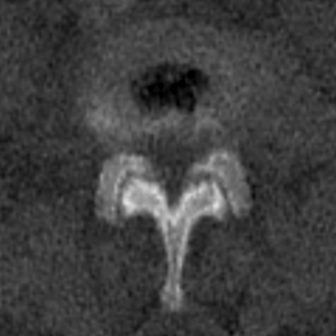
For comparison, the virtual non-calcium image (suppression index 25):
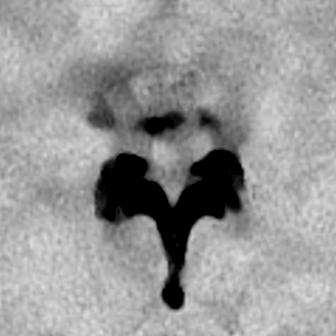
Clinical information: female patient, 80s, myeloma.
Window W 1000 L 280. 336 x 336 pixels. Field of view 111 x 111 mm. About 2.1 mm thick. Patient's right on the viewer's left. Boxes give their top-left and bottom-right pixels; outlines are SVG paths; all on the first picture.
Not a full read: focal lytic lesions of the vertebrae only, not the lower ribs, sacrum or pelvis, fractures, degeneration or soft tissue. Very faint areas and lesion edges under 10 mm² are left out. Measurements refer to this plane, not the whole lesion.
First image: axial CT slice, enlarged on the vertebra, 120 keV virtual monoenergetic image; unenhanced low-dose dual-energy scan.
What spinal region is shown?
Lumbar spine.
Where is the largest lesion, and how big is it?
No lytic lesion was outlined on this cut.